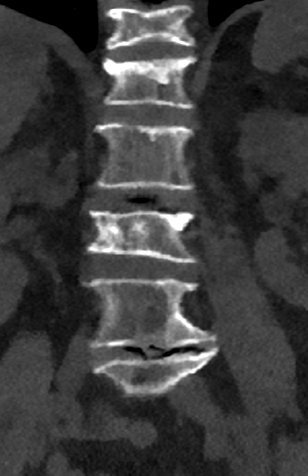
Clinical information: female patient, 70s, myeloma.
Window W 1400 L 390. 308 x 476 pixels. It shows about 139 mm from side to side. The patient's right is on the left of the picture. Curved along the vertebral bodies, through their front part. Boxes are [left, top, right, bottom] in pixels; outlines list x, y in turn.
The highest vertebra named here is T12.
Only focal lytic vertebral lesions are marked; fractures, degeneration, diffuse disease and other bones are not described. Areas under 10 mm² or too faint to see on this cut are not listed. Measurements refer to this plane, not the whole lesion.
Coronal reconstruction of a spine CT, monoenergetic 40 keV image; low-dose, no contrast.
Vertebrae in view: T12 to L5.
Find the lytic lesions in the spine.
Focal osteolytic lesion, 8 x 7 mm, at [158, 84, 174, 100]. Focal osteolytic lesion, 6 x 3 mm, at [172, 172, 179, 183]. Focal osteolytic lesion, 10 x 5 mm, at [131, 369, 148, 384].
Total: three focal osteolytic lesions. The largest measures 10 x 5 mm.